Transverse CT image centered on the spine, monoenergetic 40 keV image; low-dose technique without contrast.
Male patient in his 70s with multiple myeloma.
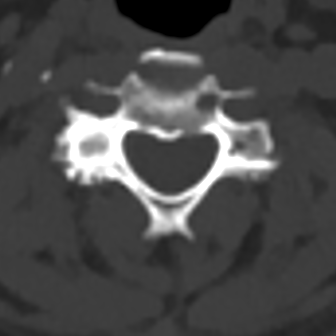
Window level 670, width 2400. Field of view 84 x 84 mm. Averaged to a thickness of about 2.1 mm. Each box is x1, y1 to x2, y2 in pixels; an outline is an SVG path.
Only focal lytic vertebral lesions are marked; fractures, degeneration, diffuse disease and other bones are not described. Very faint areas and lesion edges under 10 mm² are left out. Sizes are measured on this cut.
Cervical spine.
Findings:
| Label | Size on this cut | Position |
|---|---|---|
| lytic lesion | 5 by 4 mm | x1=197 y1=95 x2=214 y2=109 |